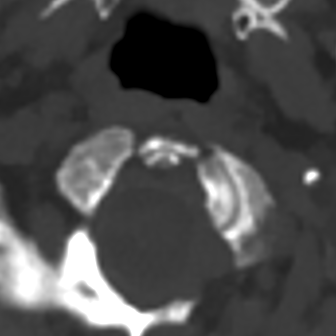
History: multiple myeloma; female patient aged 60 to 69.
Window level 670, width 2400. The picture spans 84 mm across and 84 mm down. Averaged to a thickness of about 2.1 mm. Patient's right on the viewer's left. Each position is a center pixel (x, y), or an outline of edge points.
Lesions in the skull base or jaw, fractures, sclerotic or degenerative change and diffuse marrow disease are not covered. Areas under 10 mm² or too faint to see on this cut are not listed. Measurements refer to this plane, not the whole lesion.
Axial CT of the spine, zoomed in, virtual monoenergetic reconstruction at 40 keV; low-dose technique without contrast.
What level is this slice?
Level: C1.
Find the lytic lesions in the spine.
No focal lytic lesion is marked on this image.